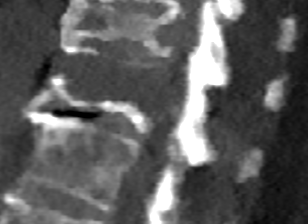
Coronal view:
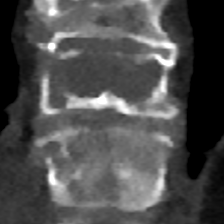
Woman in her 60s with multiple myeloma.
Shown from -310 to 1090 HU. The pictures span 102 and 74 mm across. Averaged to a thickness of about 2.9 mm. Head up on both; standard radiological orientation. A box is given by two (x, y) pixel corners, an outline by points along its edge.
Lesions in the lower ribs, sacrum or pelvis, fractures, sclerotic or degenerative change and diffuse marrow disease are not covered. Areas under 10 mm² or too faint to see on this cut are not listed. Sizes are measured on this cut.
Sagittal and coronal CT close-ups of one vertebra, 40 keV virtual monoenergetic image; low-dose technique without contrast.
Thoracic and lumbar spine.
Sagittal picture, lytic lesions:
Focal osteolytic lesion, 1.0 x 0.6 cm, at (79, 11)-(107, 29). 2.8 x 1.6 cm focal osteolytic lesion, outline (76, 54) (111, 57) (124, 66) (142, 70) (140, 97) (136, 101) (93, 101) (80, 100) (68, 93) (66, 86) (70, 81) (62, 73) (61, 64) (65, 56). 1.9 x 1.1 cm focal osteolytic lesion, outline (99, 128) (114, 132) (110, 140) (122, 143) (129, 156) (118, 158) (118, 151) (105, 151) (100, 160) (84, 165) (77, 164) (72, 157) (73, 151) (81, 146) (91, 152) (93, 150) (91, 136).
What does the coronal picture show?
Focal osteolytic lesion, 1.4 x 0.7 cm, outline (127, 9) (133, 11) (136, 18) (136, 32) (127, 30) (124, 25) (119, 26) (113, 23) (104, 26) (96, 22) (100, 16) (109, 16) (121, 21) (125, 18). 4.0 x 1.8 cm focal osteolytic lesion, outline (84, 53) (112, 54) (135, 63) (154, 60) (163, 70) (148, 96) (132, 104) (107, 89) (95, 97) (64, 90) (65, 105) (52, 107) (49, 57) (68, 59). 1.5 x 0.9 cm focal osteolytic lesion, seen as 2 separate areas, of which the first was measured, (66, 127)-(110, 157) and (43, 141)-(64, 165).
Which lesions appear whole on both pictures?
Sagittal (79, 11)-(107, 29) matches coronal (96, 9)-(137, 32); AP 9 mm, transverse 14 mm, craniocaudal 8 mm.
The lesion at (61, 54)-(143, 101) (sagittal) is the one at (49, 53)-(163, 108) (coronal): 27 mm front to back, 38 mm side to side, 18 mm tall.